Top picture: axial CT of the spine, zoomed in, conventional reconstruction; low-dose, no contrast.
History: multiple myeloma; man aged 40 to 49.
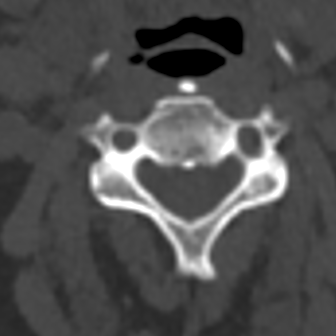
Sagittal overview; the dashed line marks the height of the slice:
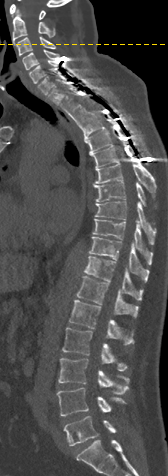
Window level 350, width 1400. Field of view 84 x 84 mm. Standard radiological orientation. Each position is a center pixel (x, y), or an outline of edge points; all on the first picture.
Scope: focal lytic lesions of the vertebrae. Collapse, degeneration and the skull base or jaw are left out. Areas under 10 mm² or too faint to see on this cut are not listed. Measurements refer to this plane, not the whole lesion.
This is C3.
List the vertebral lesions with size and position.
No lytic lesion was outlined on this cut.